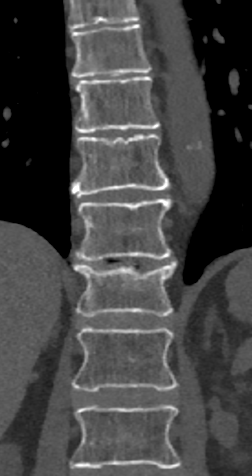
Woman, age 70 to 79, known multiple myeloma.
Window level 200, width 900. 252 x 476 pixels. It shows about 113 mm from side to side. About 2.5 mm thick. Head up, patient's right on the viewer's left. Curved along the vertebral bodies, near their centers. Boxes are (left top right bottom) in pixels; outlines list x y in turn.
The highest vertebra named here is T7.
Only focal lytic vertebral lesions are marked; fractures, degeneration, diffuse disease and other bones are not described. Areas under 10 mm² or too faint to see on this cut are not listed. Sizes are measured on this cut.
Spine CT, coronal reformat, virtual monoenergetic reconstruction at 80 keV; low-dose technique without contrast.
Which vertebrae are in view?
Vertebrae in view: T7 to L2.
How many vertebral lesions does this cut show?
Two focal osteolytic lesions.
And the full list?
- 6 by 2 mm focal osteolytic lesion, at (92 3 96 15).
- 9 by 4 mm focal osteolytic lesion, at (132 144 142 163).